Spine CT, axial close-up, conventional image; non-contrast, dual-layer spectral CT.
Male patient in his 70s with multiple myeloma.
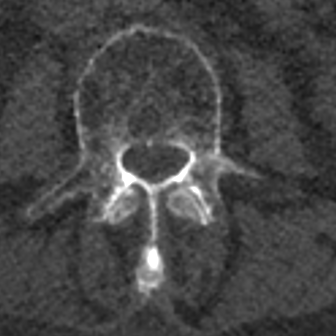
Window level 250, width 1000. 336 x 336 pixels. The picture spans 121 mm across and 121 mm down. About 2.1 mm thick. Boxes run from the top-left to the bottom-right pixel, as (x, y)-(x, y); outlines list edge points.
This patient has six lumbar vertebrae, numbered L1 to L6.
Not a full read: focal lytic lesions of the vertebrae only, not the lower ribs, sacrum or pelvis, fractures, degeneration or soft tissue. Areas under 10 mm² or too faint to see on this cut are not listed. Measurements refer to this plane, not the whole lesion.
Lumbar spine.
The slice cuts parts of L3 and L4.
Vertebra: (28, 24)-(253, 239).
Recorded lesions:
[{"label": "osteolytic lesion", "size": "49 mm", "location": "seen as 3 separate areas, of which the first was measured, outline (137, 32) (177, 40) (184, 54) (197, 57) (198, 66) (206, 73) (200, 97) (213, 105) (212, 110) (203, 117) (191, 115) (185, 106) (185, 93) (164, 82) (159, 69) (148, 64) (148, 77) (127, 106) (123, 95) (131, 88) (130, 76) (120, 72) (116, 81) (108, 70) (102, 72) (105, 106) (100, 121) (92, 129) (83, 124) (79, 100) (82, 82) (95, 71) (108, 48), (128, 103)-(159, 137) and (193, 122)-(205, 131)"}]